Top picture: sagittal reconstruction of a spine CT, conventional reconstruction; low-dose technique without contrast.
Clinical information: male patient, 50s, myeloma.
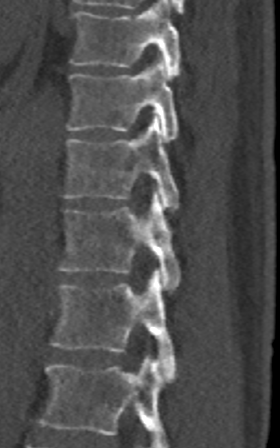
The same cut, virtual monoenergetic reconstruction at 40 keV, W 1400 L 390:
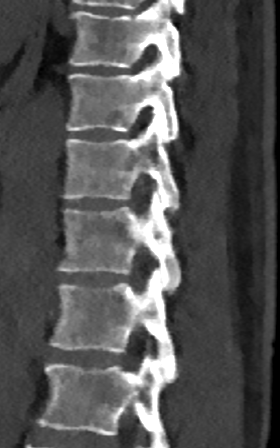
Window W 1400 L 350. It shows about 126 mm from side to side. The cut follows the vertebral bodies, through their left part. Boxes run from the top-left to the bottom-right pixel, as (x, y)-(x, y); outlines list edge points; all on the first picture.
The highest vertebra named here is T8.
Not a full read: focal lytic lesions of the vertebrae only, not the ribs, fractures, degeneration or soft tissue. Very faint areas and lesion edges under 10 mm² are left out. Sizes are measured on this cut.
Levels shown: T8 to L2.
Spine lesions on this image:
Focal lytic lesion, 1.3 x 0.9 cm, outline (95, 19) (107, 19) (110, 23) (117, 22) (121, 24) (122, 26) (115, 33) (110, 27) (108, 29) (110, 34) (117, 37) (99, 38) (97, 36) (99, 33) (95, 29) (95, 27) (98, 26) (94, 21).
Focal lytic lesion, 0.8 x 0.5 cm, at (105, 111)-(119, 124).
Focal lytic lesion, 1.6 x 0.7 cm, outline (150, 149) (156, 150) (155, 164) (149, 166) (135, 165) (130, 170) (127, 169) (127, 163) (130, 158) (147, 158).